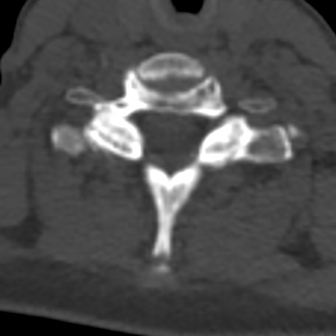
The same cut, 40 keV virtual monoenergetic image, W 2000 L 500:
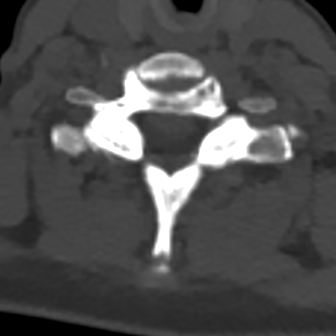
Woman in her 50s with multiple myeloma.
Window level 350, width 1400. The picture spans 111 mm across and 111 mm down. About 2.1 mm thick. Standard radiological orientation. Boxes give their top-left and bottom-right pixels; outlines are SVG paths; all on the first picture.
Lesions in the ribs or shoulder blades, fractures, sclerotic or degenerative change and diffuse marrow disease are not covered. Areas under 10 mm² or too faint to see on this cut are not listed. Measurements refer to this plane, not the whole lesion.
Top picture: transverse CT image centered on the spine, conventional image; unenhanced low-dose dual-energy scan.
Cervical and thoracic spine.
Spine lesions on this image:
No lytic lesion is recorded on this cut.